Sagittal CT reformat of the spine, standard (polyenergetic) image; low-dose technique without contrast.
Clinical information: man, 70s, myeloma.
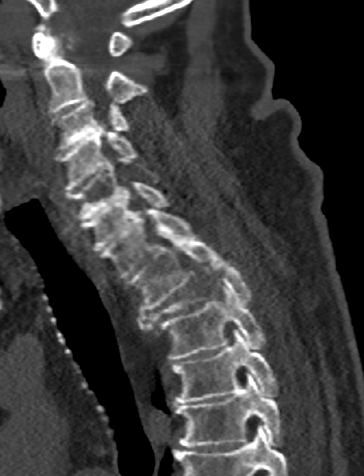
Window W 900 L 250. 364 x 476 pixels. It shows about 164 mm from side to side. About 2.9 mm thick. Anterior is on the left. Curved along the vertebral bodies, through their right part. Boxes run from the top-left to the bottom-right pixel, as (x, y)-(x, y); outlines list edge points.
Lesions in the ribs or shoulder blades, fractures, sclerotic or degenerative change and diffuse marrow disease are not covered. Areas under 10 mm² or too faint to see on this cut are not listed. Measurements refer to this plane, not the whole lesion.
The image shows C1 to T6.
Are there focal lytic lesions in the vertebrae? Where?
| Finding | Size | Location |
|---|---|---|
| osteolytic lesion | 14 by 8 mm | (86, 178)-(111, 201) |
| osteolytic lesion | 14 by 8 mm | (208, 409)-(224, 437) |